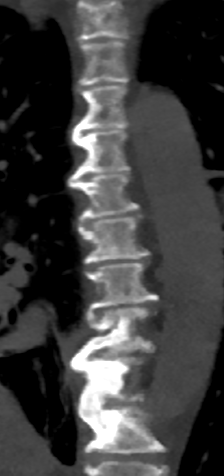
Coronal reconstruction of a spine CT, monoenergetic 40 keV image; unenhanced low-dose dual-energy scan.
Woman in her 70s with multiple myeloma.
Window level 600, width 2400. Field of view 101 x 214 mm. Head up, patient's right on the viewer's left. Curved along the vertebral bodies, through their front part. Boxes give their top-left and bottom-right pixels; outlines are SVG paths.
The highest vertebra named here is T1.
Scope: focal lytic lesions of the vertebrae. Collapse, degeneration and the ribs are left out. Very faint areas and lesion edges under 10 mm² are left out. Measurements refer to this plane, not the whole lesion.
The image shows T1 to T11.
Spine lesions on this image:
0.6 x 0.4 cm lytic lesion, at x1=99 y1=108 x2=110 y2=118.
0.7 x 0.5 cm lytic lesion, at x1=98 y1=153 x2=111 y2=165.